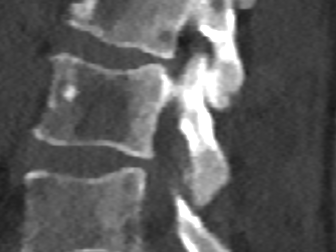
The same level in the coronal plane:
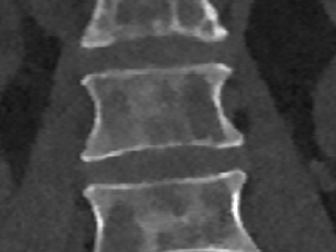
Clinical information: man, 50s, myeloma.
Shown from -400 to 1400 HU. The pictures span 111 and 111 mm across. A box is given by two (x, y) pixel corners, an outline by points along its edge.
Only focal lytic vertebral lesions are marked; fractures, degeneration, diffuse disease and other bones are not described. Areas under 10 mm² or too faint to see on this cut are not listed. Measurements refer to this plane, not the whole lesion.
Spine CT, one level in sagittal and coronal reformats, 40 keV virtual monoenergetic image; low-dose technique without contrast.
Region: lumbar spine.
Centered on L2. Also in view: L1 and L3.
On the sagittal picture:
Lytic lesion, partly visible, at (89, 0)-(127, 30).
Lytic lesion, 4 x 3 mm, at (159, 31)-(171, 41).
Lytic lesion, 29 x 18 mm, outline (84, 64) (107, 80) (115, 80) (118, 75) (127, 76) (130, 97) (124, 139) (78, 139) (75, 136) (75, 97) (80, 84) (78, 66).
Lytic lesion, 9 x 7 mm, at (31, 178)-(54, 199).
Lytic lesion, 9 x 6 mm, at (120, 218)-(138, 243).
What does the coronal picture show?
Lytic lesion, partly visible, seen as 3 separate areas, (178, 0)-(202, 24), (142, 0)-(169, 26) and (117, 0)-(135, 24).
Lytic lesion, 12 x 8 mm, at (103, 91)-(127, 122).
Lytic lesion, 25 x 11 mm, at (187, 71)-(222, 142).
Lytic lesion, partly visible, at (100, 202)-(144, 251).
Lytic lesion, 19 x 9 mm, at (202, 185)-(230, 242).
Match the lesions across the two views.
Sagittal (74, 64)-(130, 141) matches coronal (187, 71)-(222, 142); AP 19 mm, transverse 12 mm, craniocaudal 26 mm.